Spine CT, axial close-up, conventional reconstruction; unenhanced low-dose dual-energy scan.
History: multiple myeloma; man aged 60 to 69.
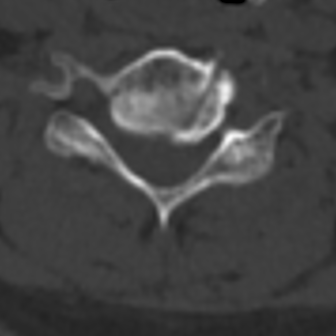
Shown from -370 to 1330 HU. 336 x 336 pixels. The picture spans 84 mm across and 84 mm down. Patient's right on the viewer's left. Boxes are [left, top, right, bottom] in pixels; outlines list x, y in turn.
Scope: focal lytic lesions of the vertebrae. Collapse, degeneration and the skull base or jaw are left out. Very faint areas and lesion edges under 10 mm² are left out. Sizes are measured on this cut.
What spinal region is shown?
The slice lies in the cervical spine.
The slice cuts parts of C5 and C6.
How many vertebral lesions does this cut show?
One lytic lesion.
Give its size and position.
Lytic lesion, 8 x 4 mm, at [147, 62, 178, 80].